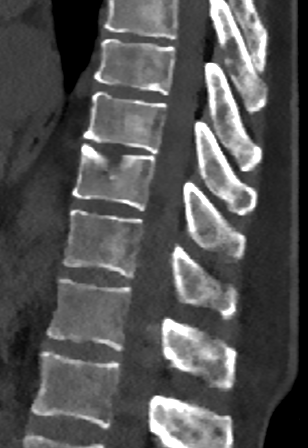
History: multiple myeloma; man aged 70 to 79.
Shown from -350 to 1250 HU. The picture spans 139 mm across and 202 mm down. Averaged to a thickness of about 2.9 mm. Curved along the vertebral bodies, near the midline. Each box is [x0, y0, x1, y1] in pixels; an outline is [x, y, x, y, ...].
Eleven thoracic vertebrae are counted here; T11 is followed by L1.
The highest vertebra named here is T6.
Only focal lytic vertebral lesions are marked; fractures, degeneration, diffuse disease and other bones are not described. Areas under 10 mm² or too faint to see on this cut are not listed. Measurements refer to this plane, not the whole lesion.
Spine CT, sagittal reformat, virtual monoenergetic reconstruction at 40 keV; non-contrast, dual-layer spectral CT.
Vertebrae in view: T6 to L3.
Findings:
No focal lytic lesion is marked on this image.